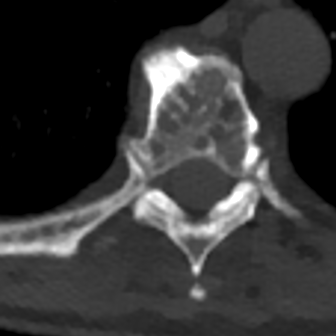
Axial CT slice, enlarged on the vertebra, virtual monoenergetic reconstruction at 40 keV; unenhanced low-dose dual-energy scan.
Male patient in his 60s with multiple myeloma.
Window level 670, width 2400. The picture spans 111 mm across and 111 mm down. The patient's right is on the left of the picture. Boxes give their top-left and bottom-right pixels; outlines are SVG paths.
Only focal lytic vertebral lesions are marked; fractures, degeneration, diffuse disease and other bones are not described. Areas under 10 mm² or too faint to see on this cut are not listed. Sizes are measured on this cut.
Thoracic spine.
The slice cuts parts of T6 and T7.
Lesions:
| Label | Size on this cut | Position |
|---|---|---|
| lytic lesion | 5 mm | x1=151 y1=142 x2=163 y2=155 |
| lytic lesion | 6 mm | x1=159 y1=115 x2=176 y2=132 |
| lytic lesion | 8 mm | in 2 parts (size of the first), x1=219 y1=100 x2=238 y2=120 and x1=210 y1=124 x2=237 y2=141 |